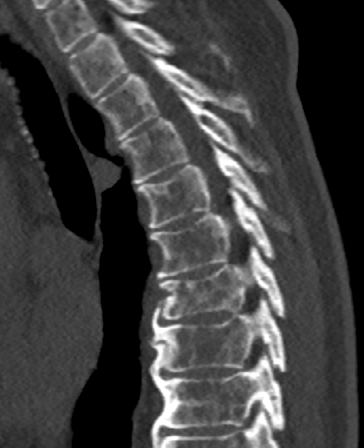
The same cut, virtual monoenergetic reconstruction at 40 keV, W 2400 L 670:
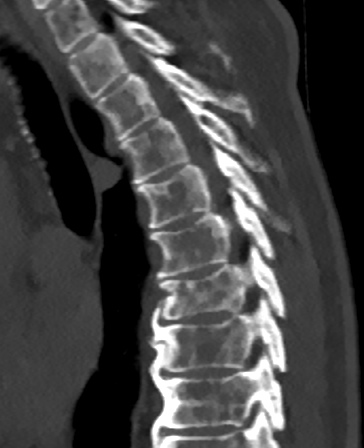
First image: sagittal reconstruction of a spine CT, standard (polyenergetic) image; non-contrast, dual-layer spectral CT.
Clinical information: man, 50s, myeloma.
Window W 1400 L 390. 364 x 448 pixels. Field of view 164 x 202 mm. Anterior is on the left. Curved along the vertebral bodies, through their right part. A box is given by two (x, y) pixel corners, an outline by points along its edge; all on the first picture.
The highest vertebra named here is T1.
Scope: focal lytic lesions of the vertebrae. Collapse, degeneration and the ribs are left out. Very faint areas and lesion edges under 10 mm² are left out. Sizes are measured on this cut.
The image shows T1 to T10.
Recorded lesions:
10 by 4 mm focal lytic lesion, at (53, 17)-(66, 37). 9 by 4 mm focal lytic lesion, seen as 2 separate areas, of which the first was measured, (87, 61)-(105, 72) and (81, 68)-(88, 76). 18 by 13 mm focal lytic lesion, outline (123, 91) (133, 94) (135, 97) (135, 104) (143, 113) (130, 127) (124, 127) (121, 115) (113, 108) (106, 107) (106, 102) (109, 98) (119, 97) (120, 93). 18 by 11 mm focal lytic lesion, at (138, 130)-(162, 166). Focal lytic lesion, 19 by 15 mm, at (157, 181)-(191, 216). Focal lytic lesion, 21 by 16 mm, at (170, 227)-(215, 261). 8 by 4 mm focal lytic lesion, at (195, 280)-(211, 289). 8 by 5 mm focal lytic lesion, at (212, 291)-(225, 303). 6 by 4 mm focal lytic lesion, at (220, 274)-(229, 284). 24 by 16 mm focal lytic lesion, seen as 2 separate areas, of which the first was measured, outline (226, 327) (230, 328) (230, 332) (223, 337) (219, 351) (215, 355) (215, 360) (208, 363) (198, 360) (197, 342) (195, 340) (190, 340) (185, 343) (181, 343) (178, 340) (178, 333) (183, 328) (189, 330) (189, 336) (192, 340) (195, 340) (195, 334) (198, 328) (206, 328) (209, 332) (215, 334) and (178, 348)-(192, 365). 13 by 8 mm focal lytic lesion, seen as 4 separate areas, of which the first was measured, (186, 382)-(215, 399), outline (237, 391) (241, 391) (242, 392) (242, 393) (241, 393) (240, 394) (242, 396) (245, 396) (245, 397) (244, 398) (244, 403) (237, 403) (236, 402) (236, 400) (233, 397) (231, 399) (226, 399) (225, 400) (225, 407) (226, 408) (227, 408) (227, 409) (228, 410) (228, 417) (227, 418) (227, 419) (220, 419) (219, 418) (219, 417) (220, 416) (220, 413) (221, 412) (223, 412) (225, 410) (225, 409) (226, 408) (225, 407) (224, 404) (222, 402) (222, 400) (217, 394) (217, 393) (218, 392) (219, 392) (220, 393) (223, 393) (224, 394) (227, 394) (229, 396) (231, 396) (235, 392) (236, 392), (193, 407)-(211, 421) and (235, 408)-(242, 418). Partly visible focal lytic lesion, at (178, 440)-(228, 447).
In all, twelve focal lytic lesions on this image.